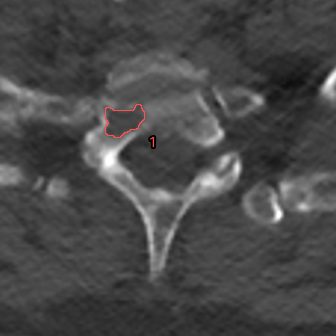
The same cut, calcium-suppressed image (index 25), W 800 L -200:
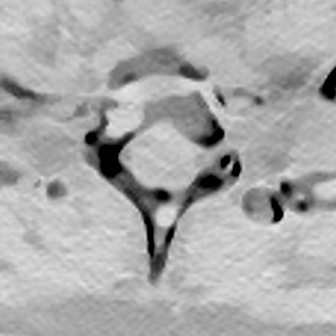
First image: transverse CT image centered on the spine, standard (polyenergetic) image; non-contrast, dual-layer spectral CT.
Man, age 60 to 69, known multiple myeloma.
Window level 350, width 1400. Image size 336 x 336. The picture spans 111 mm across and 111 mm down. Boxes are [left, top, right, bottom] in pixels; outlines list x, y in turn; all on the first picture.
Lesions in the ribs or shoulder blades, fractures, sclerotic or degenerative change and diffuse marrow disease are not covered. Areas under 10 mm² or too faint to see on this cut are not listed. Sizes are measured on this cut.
Region: cervical and thoracic spine.
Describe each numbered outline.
1. 14 mm focal lytic lesion, at [106, 105, 143, 136]; mean about 30 HU.